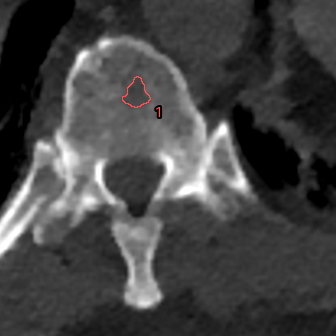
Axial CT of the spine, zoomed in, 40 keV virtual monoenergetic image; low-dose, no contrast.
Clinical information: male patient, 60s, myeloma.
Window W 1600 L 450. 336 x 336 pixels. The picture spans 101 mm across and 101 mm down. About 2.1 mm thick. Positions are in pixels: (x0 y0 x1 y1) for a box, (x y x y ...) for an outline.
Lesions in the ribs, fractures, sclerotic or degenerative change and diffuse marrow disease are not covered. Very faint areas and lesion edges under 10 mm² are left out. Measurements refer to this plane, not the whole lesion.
Thoracic spine.
Levels in the slice: T10 and T11.
Vertebra: (34 35 238 242).
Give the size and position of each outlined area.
1. 9 x 7 mm lytic lesion, outline (137 77 149 98 135 106 126 102 123 97 128 94 128 88).